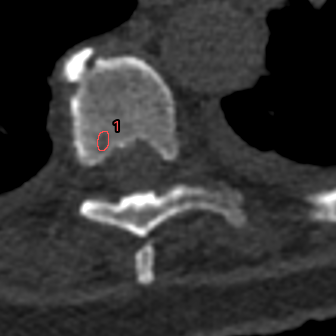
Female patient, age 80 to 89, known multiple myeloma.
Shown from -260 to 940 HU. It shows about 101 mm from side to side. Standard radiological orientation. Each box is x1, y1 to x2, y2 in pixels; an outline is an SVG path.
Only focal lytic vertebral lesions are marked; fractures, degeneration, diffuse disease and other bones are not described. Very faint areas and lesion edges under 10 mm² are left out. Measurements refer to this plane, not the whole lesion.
Axial CT of the spine, zoomed in, conventional reconstruction; low-dose, no contrast.
Thoracic spine.
Vertebra: x1=64 y1=48 x2=243 y2=236.
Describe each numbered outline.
1. Osteolytic lesion, 6 by 3 mm, at x1=98 y1=132 x2=107 y2=149.